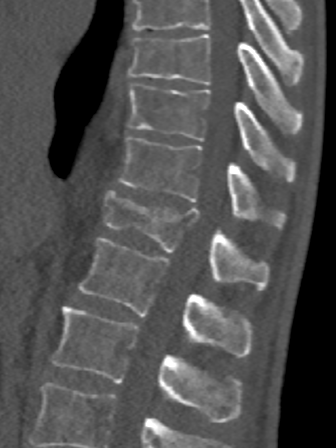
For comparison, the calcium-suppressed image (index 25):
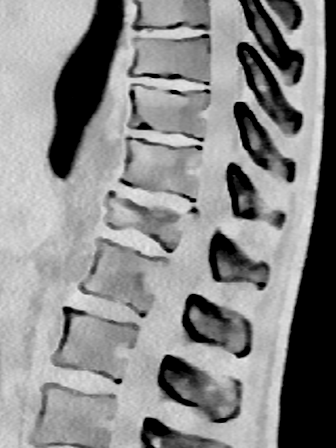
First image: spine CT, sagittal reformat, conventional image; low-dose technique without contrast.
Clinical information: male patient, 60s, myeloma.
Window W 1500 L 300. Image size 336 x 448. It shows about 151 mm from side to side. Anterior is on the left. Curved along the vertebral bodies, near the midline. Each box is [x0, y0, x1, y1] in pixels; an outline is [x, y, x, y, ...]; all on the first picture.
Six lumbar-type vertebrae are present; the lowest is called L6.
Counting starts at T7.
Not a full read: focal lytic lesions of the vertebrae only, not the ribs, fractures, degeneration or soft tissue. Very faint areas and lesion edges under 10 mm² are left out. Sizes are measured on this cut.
The image shows T7 to L3.
Lesions:
Osteolytic lesion, 6 mm, at [139, 147, 148, 158].
Total: one osteolytic lesion.